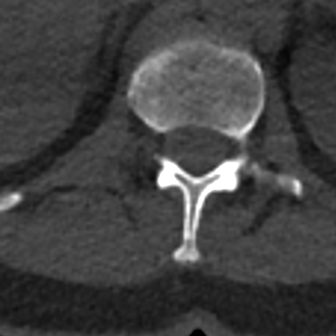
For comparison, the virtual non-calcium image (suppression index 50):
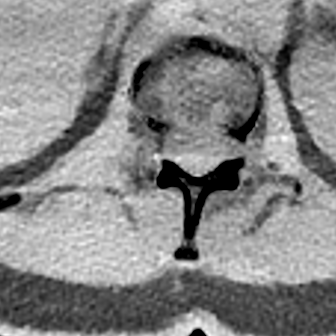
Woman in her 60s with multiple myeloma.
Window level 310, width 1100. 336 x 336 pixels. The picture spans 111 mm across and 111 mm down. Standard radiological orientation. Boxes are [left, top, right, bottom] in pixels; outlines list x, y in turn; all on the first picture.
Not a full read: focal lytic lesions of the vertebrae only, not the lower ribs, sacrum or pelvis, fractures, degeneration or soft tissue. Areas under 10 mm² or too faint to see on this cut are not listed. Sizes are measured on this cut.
Top picture: transverse CT image centered on the spine, conventional image; low-dose technique without contrast.
Lumbar spine.
Level: L1.
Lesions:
No focal lytic lesion is marked on this image.